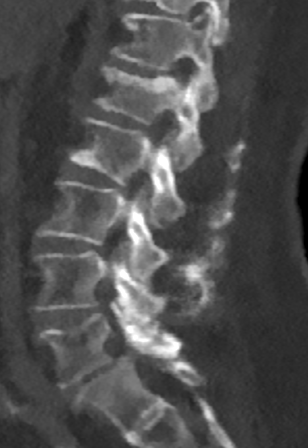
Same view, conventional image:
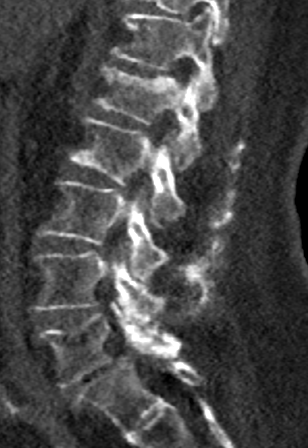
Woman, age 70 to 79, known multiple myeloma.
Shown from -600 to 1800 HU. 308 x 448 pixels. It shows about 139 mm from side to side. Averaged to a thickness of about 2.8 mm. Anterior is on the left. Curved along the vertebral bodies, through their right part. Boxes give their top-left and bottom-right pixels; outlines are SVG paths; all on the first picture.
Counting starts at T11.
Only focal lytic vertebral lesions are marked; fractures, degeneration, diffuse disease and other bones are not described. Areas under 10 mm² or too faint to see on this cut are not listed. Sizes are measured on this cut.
Top picture: spine CT, sagittal reformat, 40 keV virtual monoenergetic image; low-dose technique without contrast.
Levels shown: T11 to L5.
Lesions:
Focal osteolytic lesion, 4 x 3 mm, at x1=195 y1=22 x2=203 y2=28. Focal osteolytic lesion, 12 x 7 mm, at x1=55 y1=279 x2=76 y2=296. 5 x 3 mm focal osteolytic lesion, at x1=80 y1=334 x2=87 y2=344.
In all, three focal osteolytic lesions on this image. The largest measures 12 x 7 mm.